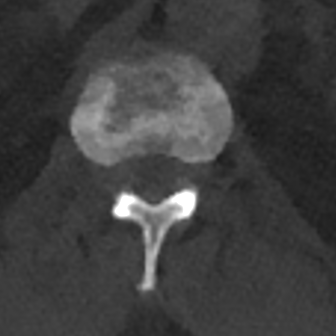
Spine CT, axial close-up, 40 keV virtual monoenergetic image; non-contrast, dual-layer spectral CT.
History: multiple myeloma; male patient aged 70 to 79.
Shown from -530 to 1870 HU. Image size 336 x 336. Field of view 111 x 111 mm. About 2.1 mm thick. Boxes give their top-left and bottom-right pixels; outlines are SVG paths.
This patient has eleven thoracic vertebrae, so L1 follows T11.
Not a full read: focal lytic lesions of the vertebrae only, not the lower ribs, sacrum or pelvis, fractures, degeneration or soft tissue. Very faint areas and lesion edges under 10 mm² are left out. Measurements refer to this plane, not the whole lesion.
Region: lumbar spine.
The slice passes through L1.
Findings:
No lytic lesion is recorded on this cut.